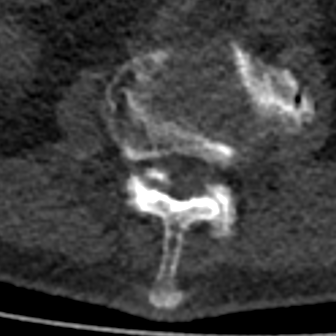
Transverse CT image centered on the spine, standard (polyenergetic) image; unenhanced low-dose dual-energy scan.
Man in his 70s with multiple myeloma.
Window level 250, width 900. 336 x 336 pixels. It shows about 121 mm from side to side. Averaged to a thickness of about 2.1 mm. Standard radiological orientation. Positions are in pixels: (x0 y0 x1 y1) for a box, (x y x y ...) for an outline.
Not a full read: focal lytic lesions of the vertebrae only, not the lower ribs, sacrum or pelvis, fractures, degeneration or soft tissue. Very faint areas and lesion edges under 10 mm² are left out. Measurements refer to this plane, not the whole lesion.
Region: lumbar spine.
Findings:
1.8 x 0.7 cm focal osteolytic lesion, outline (128 71 132 72 132 79 119 90 124 97 126 117 118 118 117 103 111 91).
Total: one focal osteolytic lesion.